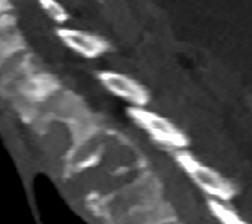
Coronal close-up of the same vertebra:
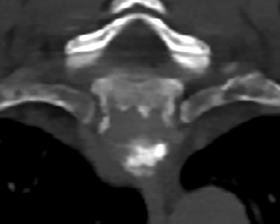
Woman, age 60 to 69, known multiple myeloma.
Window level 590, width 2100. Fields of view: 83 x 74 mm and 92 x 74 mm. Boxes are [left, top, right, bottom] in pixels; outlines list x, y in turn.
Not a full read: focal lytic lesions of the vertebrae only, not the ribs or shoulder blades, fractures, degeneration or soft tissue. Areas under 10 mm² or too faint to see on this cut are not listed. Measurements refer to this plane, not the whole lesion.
Spine CT, one level in sagittal and coronal reformats, virtual monoenergetic reconstruction at 40 keV; low-dose, no contrast.
The pictures show the cervical and thoracic spine.
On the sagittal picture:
| Label | Size on this cut | Position |
|---|---|---|
| focal osteolytic lesion | 12 mm | [43, 120, 71, 153] |
| focal osteolytic lesion | 19 mm | outline [103, 136, 116, 137, 133, 151, 135, 159, 129, 166, 117, 166, 105, 177, 81, 176, 82, 171, 96, 166, 102, 159, 105, 150] |
| focal osteolytic lesion | partly shown | [110, 196, 136, 223] |
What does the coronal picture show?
| Label | Size on this cut | Position |
|---|---|---|
| focal osteolytic lesion | 24 mm | [104, 95, 170, 141] |
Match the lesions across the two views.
Sagittal [43, 120, 71, 153] matches coronal [104, 95, 170, 141].